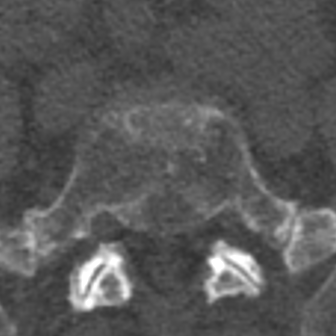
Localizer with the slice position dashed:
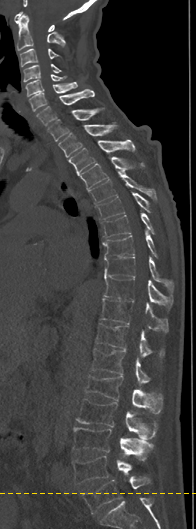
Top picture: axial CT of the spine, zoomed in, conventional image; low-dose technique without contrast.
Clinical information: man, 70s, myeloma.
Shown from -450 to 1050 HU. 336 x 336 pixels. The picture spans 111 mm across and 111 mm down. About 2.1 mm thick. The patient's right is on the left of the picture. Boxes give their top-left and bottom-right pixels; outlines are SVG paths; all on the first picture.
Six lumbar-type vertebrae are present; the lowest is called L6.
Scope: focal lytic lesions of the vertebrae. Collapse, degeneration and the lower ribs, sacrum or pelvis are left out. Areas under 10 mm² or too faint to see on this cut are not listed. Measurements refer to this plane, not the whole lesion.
This is L6.
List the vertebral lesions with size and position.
| Label | Size on this cut | Position |
|---|---|---|
| focal osteolytic lesion | 15 by 12 mm | x1=147 y1=190 x2=190 y2=230 |
| focal osteolytic lesion | 10 by 6 mm | x1=212 y1=168 x2=232 y2=197 |